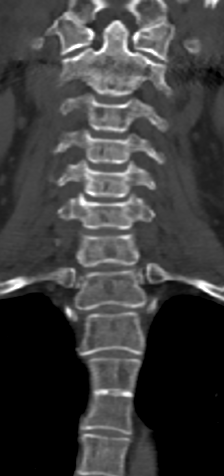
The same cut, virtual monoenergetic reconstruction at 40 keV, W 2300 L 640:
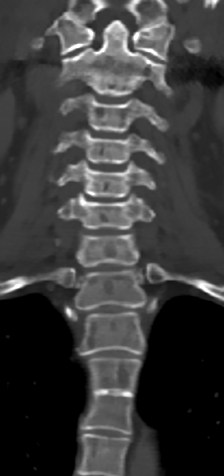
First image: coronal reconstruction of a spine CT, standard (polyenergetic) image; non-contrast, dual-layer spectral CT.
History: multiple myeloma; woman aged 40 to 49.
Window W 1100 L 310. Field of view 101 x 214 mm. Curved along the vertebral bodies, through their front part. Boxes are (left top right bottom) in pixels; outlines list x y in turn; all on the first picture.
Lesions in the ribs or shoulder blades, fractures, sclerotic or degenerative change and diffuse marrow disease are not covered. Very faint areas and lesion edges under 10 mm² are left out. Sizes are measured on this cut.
The image shows C1 to T5.
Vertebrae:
C1: (32 14 200 60); C2: (60 20 170 94); C3: (60 95 167 131); C4: (55 131 163 163); C5: (50 162 155 197); C6: (58 194 154 229); C7: (77 234 137 266); T1: (73 269 146 309); T2: (79 312 144 354); T3: (88 358 139 395); T4: (82 392 131 433); T5: (77 434 129 475)
Lesions:
| Finding | Size | Location |
|---|---|---|
| osteolytic lesion | 1.1 x 0.6 cm | seen as 2 separate areas, of which the first was measured, (91 56 114 68) and (123 66 133 71) |
| osteolytic lesion | 0.4 x 0.3 cm | (143 67 150 75) |
| osteolytic lesion | 0.5 x 0.4 cm | (94 108 103 116) |
| osteolytic lesion | 0.6 x 0.5 cm | (104 243 116 255) |
| osteolytic lesion | 0.6 x 0.3 cm | (104 282 111 294) |
| osteolytic lesion | 1.1 x 0.4 cm | (86 323 96 347) |
| osteolytic lesion | 0.8 x 0.5 cm | (117 366 127 382) |